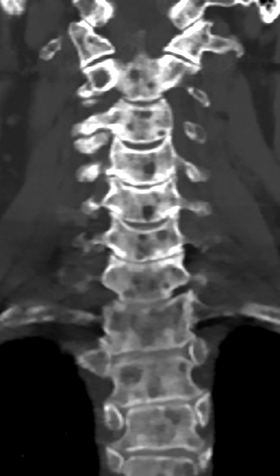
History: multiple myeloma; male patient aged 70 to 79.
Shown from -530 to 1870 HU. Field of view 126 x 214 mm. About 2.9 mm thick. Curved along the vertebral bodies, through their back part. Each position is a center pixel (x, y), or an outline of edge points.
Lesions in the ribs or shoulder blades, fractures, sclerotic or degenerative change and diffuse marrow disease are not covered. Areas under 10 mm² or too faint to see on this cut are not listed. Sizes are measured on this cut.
Spine CT, coronal reformat, monoenergetic 40 keV image; low-dose, no contrast.
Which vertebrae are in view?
Vertebrae in view: C1 to T4.
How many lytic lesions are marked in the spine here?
13 lytic lesions.
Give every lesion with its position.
- Lytic lesion, 8 by 6 mm, at center (100, 78).
- Lytic lesion, 5 by 4 mm, at center (134, 76).
- Lytic lesion, 9 by 5 mm, at center (148, 168).
- Lytic lesion, 6 by 5 mm, at center (148, 212).
- Lytic lesion, 5 by 4 mm, at center (161, 234).
- Lytic lesion, 4 by 4 mm, at center (152, 285).
- Lytic lesion, 5 by 3 mm, at center (176, 272).
- Lytic lesion, 16 by 8 mm, at center (165, 312).
- Lytic lesion, 10 by 7 mm, at center (131, 374).
- Lytic lesion, 5 by 5 mm, at center (154, 392).
- Lytic lesion, 6 by 3 mm, at center (160, 430).
- Lytic lesion, 8 by 5 mm, at center (172, 416).
- Lytic lesion, partly visible, at center (187, 469).